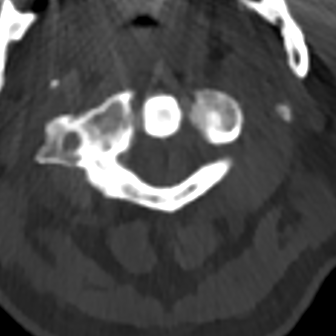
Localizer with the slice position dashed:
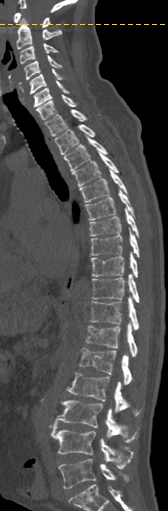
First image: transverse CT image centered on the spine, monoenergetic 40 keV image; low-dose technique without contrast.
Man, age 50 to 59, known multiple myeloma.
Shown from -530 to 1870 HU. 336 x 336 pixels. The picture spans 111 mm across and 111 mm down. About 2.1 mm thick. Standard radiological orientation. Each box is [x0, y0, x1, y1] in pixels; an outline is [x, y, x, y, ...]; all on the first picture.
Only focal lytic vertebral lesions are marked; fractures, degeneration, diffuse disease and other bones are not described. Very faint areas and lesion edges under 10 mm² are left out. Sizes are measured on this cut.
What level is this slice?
Levels in the slice: C1 and C2.
The vertebra's cross-section is at [36, 91, 291, 212].
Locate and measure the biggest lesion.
No focal lytic lesion is marked on this image.